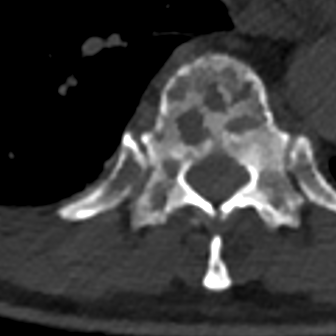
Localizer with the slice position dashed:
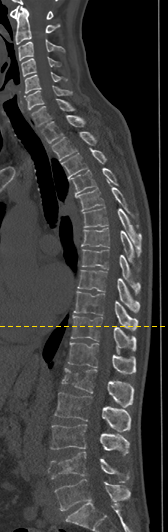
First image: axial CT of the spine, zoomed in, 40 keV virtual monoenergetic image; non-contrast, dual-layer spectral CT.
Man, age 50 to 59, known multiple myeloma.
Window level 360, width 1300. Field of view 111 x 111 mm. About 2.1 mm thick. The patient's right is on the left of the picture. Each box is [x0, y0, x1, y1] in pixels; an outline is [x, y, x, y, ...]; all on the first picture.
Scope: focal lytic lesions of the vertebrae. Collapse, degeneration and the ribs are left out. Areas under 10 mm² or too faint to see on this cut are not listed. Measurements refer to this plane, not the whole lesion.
Levels in the slice: T10 and T11.
The vertebra's cross-section is at [131, 54, 302, 226].
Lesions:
Focal lytic lesion, 5 x 4 mm, at [153, 194, 166, 207]. Focal lytic lesion, 7 x 5 mm, at [164, 160, 179, 178]. 13 x 10 mm focal lytic lesion, seen as 3 separate areas, of which the first was measured, [175, 110, 210, 145], [206, 82, 224, 110] and [169, 76, 185, 100]. 18 x 13 mm focal lytic lesion, outline [243, 82, 249, 85, 252, 92, 255, 92, 262, 106, 261, 115, 265, 119, 254, 128, 244, 128, 238, 133, 227, 131, 224, 126, 229, 121, 244, 115, 249, 118, 253, 116, 252, 98, 238, 100, 231, 104, 231, 89, 235, 92, 240, 90].
Summary: four focal lytic lesions. The largest measures 18 x 13 mm.